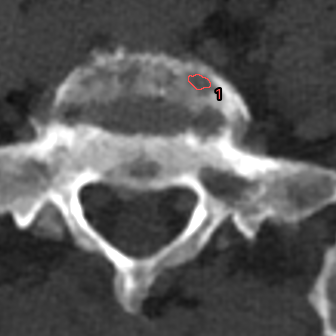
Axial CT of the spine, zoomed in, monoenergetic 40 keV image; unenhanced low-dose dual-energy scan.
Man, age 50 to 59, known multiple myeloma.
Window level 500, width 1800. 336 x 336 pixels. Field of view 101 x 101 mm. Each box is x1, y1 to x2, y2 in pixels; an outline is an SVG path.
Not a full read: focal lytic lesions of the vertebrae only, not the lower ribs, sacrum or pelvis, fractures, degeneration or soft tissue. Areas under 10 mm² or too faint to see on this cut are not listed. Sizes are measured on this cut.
Region: lumbar spine.
The vertebra's cross-section is at x1=44 y1=50 x2=246 y2=234.
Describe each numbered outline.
1. 7 mm focal osteolytic lesion, at x1=189 y1=75 x2=209 y2=88.